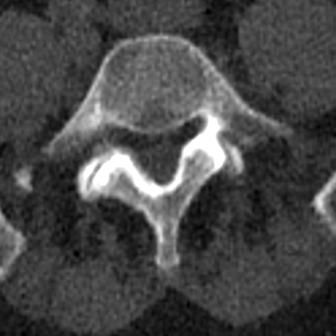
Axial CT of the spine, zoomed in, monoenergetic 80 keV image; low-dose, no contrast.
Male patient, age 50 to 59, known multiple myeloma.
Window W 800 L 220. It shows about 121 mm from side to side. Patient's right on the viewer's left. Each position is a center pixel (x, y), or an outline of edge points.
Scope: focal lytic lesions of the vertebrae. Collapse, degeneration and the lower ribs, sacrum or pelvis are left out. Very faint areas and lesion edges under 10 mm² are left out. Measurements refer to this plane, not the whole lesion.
Lumbar spine.
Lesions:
14 mm focal osteolytic lesion, outline (134, 47) (139, 47) (140, 50) (121, 69) (117, 69) (115, 72) (109, 70) (108, 65) (111, 59) (120, 50) (129, 50).
Total: one focal osteolytic lesion.